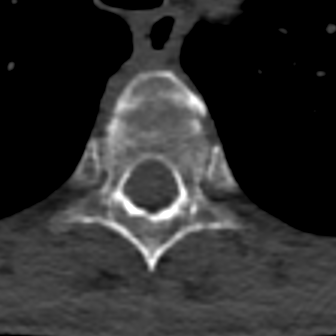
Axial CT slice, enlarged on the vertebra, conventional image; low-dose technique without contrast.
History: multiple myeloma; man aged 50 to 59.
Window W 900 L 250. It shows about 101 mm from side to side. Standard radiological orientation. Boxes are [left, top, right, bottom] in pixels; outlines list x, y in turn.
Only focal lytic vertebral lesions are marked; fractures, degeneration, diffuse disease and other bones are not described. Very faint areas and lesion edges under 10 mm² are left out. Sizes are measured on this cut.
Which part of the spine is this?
Region: thoracic spine.
Vertebra: [54, 122, 243, 267].
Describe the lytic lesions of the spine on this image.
No focal lytic lesion is marked on this image.